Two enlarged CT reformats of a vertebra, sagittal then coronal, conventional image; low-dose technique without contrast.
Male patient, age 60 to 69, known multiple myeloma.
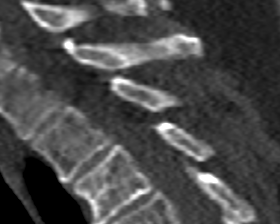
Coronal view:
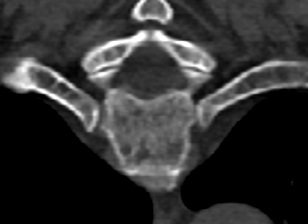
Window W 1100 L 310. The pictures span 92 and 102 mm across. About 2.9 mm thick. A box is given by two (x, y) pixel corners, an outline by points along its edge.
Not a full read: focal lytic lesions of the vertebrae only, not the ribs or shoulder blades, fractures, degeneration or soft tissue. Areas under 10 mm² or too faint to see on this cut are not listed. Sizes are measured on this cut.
Region: cervical and thoracic spine.
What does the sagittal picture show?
9 by 4 mm lytic lesion, at (53, 151)-(74, 171). 4 by 3 mm lytic lesion, at (130, 178)-(140, 188).
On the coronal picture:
Lytic lesion, 6 by 4 mm, in 2 parts (size of the first), (134, 147)-(148, 164) and (120, 144)-(130, 154). Lytic lesion, 6 by 4 mm, at (167, 143)-(181, 158).